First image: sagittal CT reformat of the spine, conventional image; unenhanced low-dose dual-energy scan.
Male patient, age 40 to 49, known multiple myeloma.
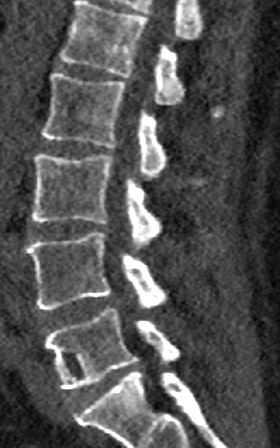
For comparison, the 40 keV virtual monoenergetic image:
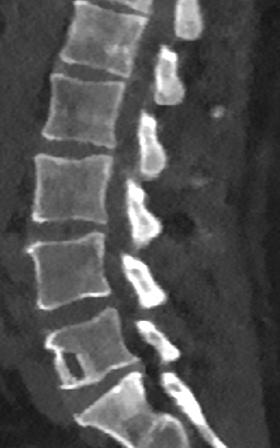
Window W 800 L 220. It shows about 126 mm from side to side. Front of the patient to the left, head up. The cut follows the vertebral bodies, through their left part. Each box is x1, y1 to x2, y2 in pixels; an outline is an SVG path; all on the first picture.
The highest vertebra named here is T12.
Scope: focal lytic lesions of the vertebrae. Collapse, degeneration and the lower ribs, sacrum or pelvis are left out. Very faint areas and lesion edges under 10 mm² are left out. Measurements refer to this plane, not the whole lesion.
Levels shown: T12 to L5.
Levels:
T12: x1=112 y1=0 x2=201 y2=38
L1: x1=59 y1=0 x2=183 y2=105
L2: x1=42 y1=73 x2=166 y2=177
L3: x1=33 y1=155 x2=160 y2=245
L4: x1=26 y1=233 x2=164 y2=309
L5: x1=46 y1=308 x2=179 y2=388
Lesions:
- 13 x 6 mm lytic lesion, at x1=63 y1=353 x2=82 y2=378.